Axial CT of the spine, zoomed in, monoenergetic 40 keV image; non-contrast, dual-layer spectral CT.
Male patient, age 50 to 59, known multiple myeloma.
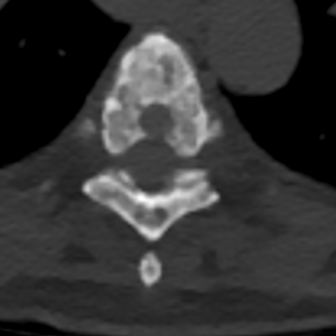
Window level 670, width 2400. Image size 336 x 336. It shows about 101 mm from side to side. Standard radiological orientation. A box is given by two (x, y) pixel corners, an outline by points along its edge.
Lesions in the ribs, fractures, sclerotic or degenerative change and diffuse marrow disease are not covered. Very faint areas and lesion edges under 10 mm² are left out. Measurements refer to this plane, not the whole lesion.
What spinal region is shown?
Region: thoracic spine.
The vertebra's cross-section is at (83, 32)-(218, 240).
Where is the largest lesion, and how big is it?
- Lytic lesion, 12 mm, at (138, 104)-(173, 142).